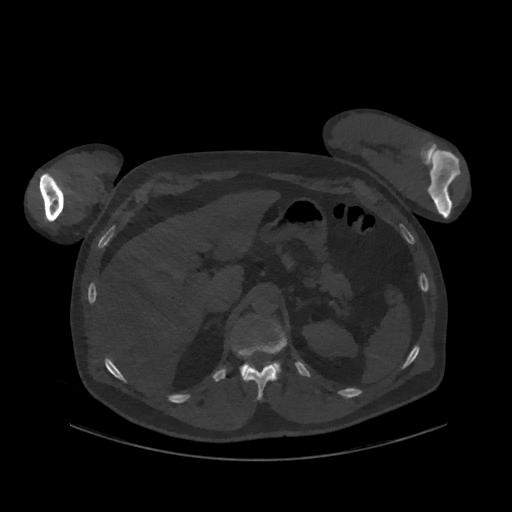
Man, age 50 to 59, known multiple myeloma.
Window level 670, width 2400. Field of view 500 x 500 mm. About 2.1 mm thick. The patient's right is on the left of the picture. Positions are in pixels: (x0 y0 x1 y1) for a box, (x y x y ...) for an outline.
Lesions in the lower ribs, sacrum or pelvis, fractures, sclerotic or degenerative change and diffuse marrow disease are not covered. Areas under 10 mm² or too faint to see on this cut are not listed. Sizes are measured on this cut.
Axial CT slice of the trunk, 40 keV virtual monoenergetic image; non-contrast, dual-layer spectral CT.
The slice lies in the thoracic and lumbar spine.
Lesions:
No lytic lesion is recorded on this cut.